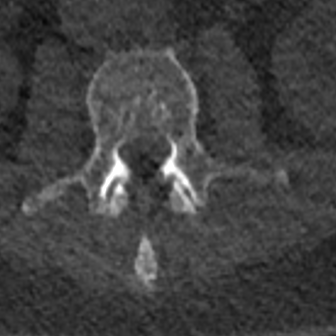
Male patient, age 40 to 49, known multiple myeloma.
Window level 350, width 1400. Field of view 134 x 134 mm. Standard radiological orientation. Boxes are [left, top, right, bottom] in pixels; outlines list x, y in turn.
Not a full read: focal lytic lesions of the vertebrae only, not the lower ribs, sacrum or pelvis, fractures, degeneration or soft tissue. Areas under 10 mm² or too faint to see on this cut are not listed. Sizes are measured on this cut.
Spine CT, axial close-up, conventional image; non-contrast, dual-layer spectral CT.
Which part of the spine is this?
Region: lumbar spine.
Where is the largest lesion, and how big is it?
Lytic lesion, 28 by 13 mm, at [150, 60, 188, 125].
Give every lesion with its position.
Lytic lesion, 4 by 3 mm, at [99, 115, 107, 125].
Lytic lesion, 28 by 13 mm, at [150, 60, 188, 125].